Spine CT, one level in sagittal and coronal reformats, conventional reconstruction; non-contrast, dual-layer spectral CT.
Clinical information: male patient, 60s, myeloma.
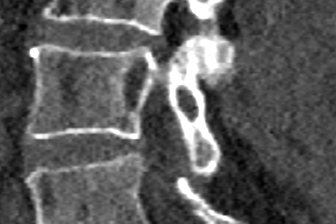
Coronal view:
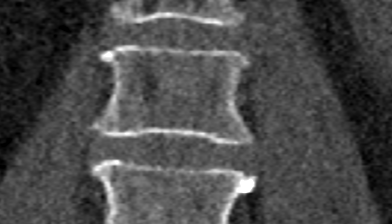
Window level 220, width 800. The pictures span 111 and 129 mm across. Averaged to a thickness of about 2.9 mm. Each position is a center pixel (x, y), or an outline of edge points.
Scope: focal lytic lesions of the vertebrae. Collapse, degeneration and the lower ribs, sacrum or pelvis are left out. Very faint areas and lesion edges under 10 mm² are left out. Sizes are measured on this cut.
Region: lumbar spine.
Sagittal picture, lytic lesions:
- Lytic lesion, partly visible, at center (64, 6).
- Lytic lesion, partly visible, at center (124, 9).
- Lytic lesion, 10 mm, at center (68, 88).
- Lytic lesion, 16 mm, at center (135, 83).
- Lytic lesion, 10 mm, at center (45, 190).
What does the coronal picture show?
- Lytic lesion, partly visible, at center (150, 6).
- Lytic lesion, 10 mm, at center (151, 86).
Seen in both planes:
Sagittal center (68, 88) matches coronal center (151, 86); AP 6 mm, transverse 5 mm, craniocaudal 10 mm.